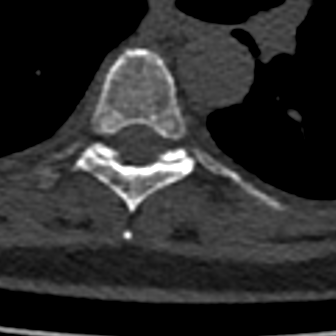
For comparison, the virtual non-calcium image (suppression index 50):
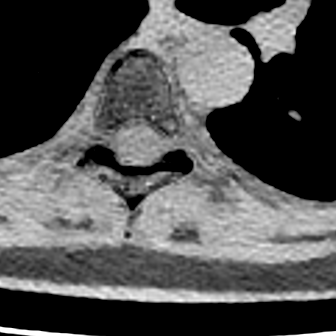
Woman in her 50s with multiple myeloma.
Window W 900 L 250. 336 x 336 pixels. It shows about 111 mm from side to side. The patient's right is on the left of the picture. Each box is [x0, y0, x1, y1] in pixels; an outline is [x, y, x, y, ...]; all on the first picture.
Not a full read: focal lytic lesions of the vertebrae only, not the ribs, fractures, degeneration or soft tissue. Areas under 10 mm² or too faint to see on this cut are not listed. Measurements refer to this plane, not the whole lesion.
First image: axial CT slice, enlarged on the vertebra, conventional image; low-dose, no contrast.
Thoracic spine.
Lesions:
- 6 mm focal osteolytic lesion, at [155, 96, 167, 111].